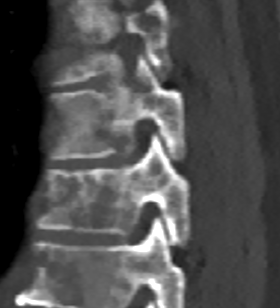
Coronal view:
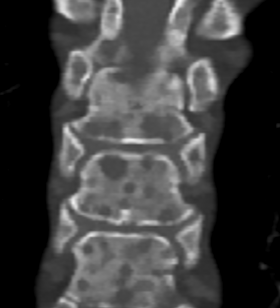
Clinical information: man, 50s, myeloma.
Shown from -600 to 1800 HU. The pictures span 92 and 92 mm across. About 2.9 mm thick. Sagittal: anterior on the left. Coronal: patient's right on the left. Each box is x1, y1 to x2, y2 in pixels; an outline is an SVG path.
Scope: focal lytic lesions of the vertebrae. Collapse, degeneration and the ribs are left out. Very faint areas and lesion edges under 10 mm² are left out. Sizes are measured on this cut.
Spine CT, one level in sagittal and coronal reformats, 40 keV virtual monoenergetic image; low-dose, no contrast.
The pictures show the thoracic spine.
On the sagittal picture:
13 x 6 mm osteolytic lesion, outline M94 124L107 127L110 134L126 137L128 141L124 145V150L118 152L103 141H97L93 129Z.
17 x 12 mm osteolytic lesion, in 2 parts (size of the first), outline M105 185L115 197V200L109 204L112 210L110 215L112 224L100 228L76 226L69 216L76 213L78 209L87 213L90 204L97 200L100 190Z and outline M60 178L74 179L78 183V190L64 204L55 206L54 203L60 192L57 180Z.
18 x 10 mm osteolytic lesion, outline M49 262H58L63 265L72 262L76 266L79 277L75 279L83 294L82 305L62 303L70 300L72 295L69 292L62 296L56 294V290L62 284L58 277H51L46 272L45 265Z.
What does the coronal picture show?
- 13 x 5 mm osteolytic lesion, outline M113 121H118L120 124L117 133L102 132L89 137L87 132L81 130L87 122Z.
- 12 x 8 mm osteolytic lesion, outline M147 117H159L161 120L174 117L177 120L171 121L166 126L171 134V140L167 141L159 136L150 135L143 128Z.
- 9 x 7 mm osteolytic lesion, outline M105 157L126 162L124 173L117 179H111L99 165V161Z.
- 4 x 3 mm osteolytic lesion, at x1=143 y1=157 x2=152 y2=169.
- 5 x 4 mm osteolytic lesion, at x1=158 y1=210 x2=174 y2=221.
- 4 x 3 mm osteolytic lesion, at x1=78 y1=279 x2=88 y2=290.
- 10 x 4 mm osteolytic lesion, outline M144 239L151 241L146 252H141L133 258L125 255L126 248L137 245Z.
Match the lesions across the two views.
Sagittal x1=93 y1=124 x2=128 y2=152 matches coronal x1=81 y1=121 x2=120 y2=137; AP 12 mm, transverse 13 mm, craniocaudal 9 mm.
The lesion at x1=45 y1=262 x2=83 y2=305 (sagittal) is the one at x1=125 y1=239 x2=151 y2=258 (coronal): 13 mm front to back, 9 mm side to side, 14 mm tall.